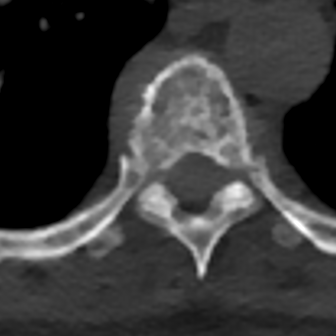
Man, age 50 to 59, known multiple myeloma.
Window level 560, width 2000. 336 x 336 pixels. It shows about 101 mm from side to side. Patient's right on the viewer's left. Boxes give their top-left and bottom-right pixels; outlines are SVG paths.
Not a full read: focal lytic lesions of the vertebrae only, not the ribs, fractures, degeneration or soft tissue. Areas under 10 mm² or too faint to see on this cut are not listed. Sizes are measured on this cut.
Transverse CT image centered on the spine, monoenergetic 40 keV image; non-contrast, dual-layer spectral CT.
The slice lies in the thoracic spine.
Levels in the slice: T5 and T6.
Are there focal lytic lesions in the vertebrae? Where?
| Label | Size on this cut | Position |
|---|---|---|
| focal osteolytic lesion | 1.2 x 0.7 cm | in 2 parts (size of the first), outline M168 78H175L173 84L182 95L171 97L163 114L159 115L152 108V104L158 98L159 87Z and x1=181 y1=68 x2=196 y2=76 |